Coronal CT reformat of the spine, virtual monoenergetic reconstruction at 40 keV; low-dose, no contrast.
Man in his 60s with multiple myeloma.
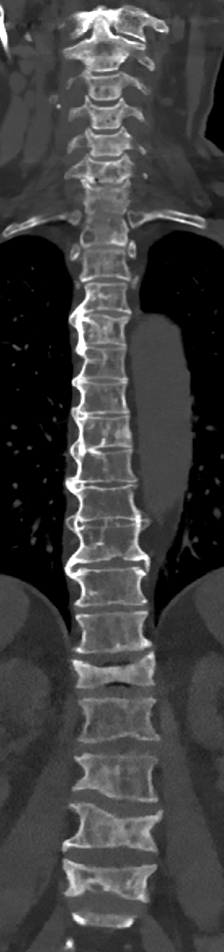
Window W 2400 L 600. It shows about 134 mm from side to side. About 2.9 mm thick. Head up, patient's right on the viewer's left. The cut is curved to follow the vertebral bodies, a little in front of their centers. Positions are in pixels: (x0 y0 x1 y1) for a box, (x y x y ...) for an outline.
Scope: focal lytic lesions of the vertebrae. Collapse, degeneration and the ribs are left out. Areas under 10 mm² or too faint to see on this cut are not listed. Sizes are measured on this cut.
The image shows C1 to L5.
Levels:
C1: (72 5 167 41); C2: (63 18 154 71); C3: (67 70 151 100); C4: (69 96 143 129); C5: (67 128 145 156); C6: (64 155 146 183); C7: (82 180 130 214); T1: (80 216 128 246); T2: (79 249 130 280); T3: (72 283 130 316); T4: (74 314 128 347); T5: (76 346 127 380); T6: (72 381 128 415); T7: (71 416 131 449); T8: (66 450 136 484); T9: (67 485 141 522); T10: (66 521 149 566); T11: (66 568 146 606); T12: (75 611 151 652); L1: (73 652 154 687); L2: (79 698 159 742); L3: (73 754 157 800); L4: (63 803 161 850); L5: (64 860 156 900)
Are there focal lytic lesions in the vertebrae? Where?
[{"label": "lytic lesion", "size": "13 x 8 mm", "location": "(93 41 114 54)"},
{"label": "lytic lesion", "size": "6 x 3 mm", "location": "(91 164 96 172)"},
{"label": "lytic lesion", "size": "9 x 7 mm", "location": "(105 166 118 177)"},
{"label": "lytic lesion", "size": "8 x 7 mm", "location": "(82 231 94 242)"},
{"label": "lytic lesion", "size": "5 x 3 mm", "location": "(116 255 123 259)"},
{"label": "lytic lesion", "size": "5 x 3 mm", "location": "(116 300 120 306)"},
{"label": "lytic lesion", "size": "10 x 6 mm", "location": "(110 323 120 337)"},
{"label": "lytic lesion", "size": "10 x 7 mm", "location": "in 2 parts (size of the first), (85 364 101 375) and (106 360 114 369)"},
{"label": "lytic lesion", "size": "13 x 10 mm", "location": "(85 393 102 410)"},
{"label": "lytic lesion", "size": "15 x 11 mm", "location": "(84 421 101 443)"},
{"label": "lytic lesion", "size": "6 x 3 mm", "location": "(110 433 114 443)"},
{"label": "lytic lesion", "size": "17 x 14 mm", "location": "in 2 parts (size of the first), (82 455 104 479) and (106 456 114 472)"},
{"label": "lytic lesion", "size": "29 x 15 mm", "location": "outline (89 490 92 492 117 491 120 496 123 494 123 490 125 490 130 514 120 514 116 510 113 514 112 512 110 514 109 512 102 511 94 504 86 505 84 501)"},
{"label": "lytic lesion", "size": "18 x 13 mm", "location": "in 2 parts (size of the first), (103 528 131 550) and (93 529 99 541)"},
{"label": "lytic lesion", "size": "7 x 6 mm", "location": "(87 724 96 733)"},
{"label": "lytic lesion", "size": "26 x 12 mm", "location": "in 3 parts (size of the first), outline (133 756 136 761 139 759 139 757 146 757 147 759 151 759 151 763 149 759 148 767 145 769 146 778 148 781 148 791 146 793 146 796 141 796 141 782 137 776 137 768 135 764 131 763), (92 758 114 772) and (120 780 132 794)"},
{"label": "lytic lesion", "size": "21 x 8 mm", "location": "in 2 parts (size of the first), (84 807 98 842) and (100 825 111 840)"},
{"label": "lytic lesion", "size": "9 x 5 mm", "location": "(80 871 94 878)"},
{"label": "lytic lesion", "size": "15 x 11 mm", "location": "(108 870 131 888)"}]